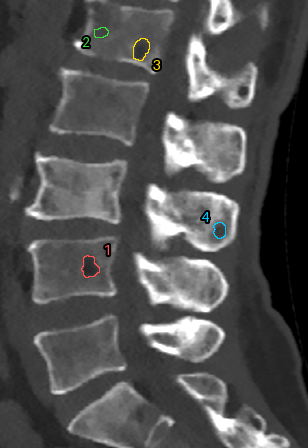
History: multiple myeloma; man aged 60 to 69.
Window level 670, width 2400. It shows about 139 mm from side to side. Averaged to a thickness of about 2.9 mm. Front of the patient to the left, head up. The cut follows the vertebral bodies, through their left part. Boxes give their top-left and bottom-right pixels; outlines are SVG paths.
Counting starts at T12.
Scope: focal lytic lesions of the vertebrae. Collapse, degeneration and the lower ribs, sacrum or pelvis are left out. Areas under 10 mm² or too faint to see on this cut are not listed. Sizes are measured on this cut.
Sagittal reconstruction of a spine CT, virtual monoenergetic reconstruction at 40 keV; low-dose, no contrast.
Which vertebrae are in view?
Vertebrae in view: T12 to L5.
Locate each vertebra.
T12: x1=172 y1=0 x2=265 y2=34
L1: x1=73 y1=0 x2=257 y2=107
L2: x1=49 y1=69 x2=246 y2=181
L3: x1=25 y1=153 x2=237 y2=251
L4: x1=28 y1=237 x2=226 y2=311
L5: x1=34 y1=315 x2=224 y2=393
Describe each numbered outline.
1. Focal osteolytic lesion, 9 mm, at x1=82 y1=256 x2=98 y2=276.
2. Focal osteolytic lesion, 6 mm, at x1=95 y1=28 x2=107 y2=36.
3. Focal osteolytic lesion, 10 mm, at x1=134 y1=39 x2=148 y2=59.
4. Focal osteolytic lesion, 7 mm, at x1=214 y1=223 x2=224 y2=237.